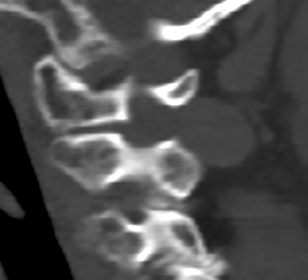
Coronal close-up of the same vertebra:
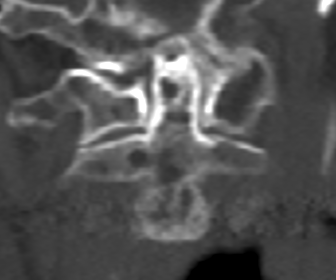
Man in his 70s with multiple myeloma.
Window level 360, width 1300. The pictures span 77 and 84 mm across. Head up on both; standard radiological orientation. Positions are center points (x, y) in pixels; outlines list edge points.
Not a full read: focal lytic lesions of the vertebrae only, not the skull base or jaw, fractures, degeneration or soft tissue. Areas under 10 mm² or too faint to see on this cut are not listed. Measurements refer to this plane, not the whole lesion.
Spine CT, one level in sagittal and coronal reformats, conventional reconstruction; unenhanced low-dose dual-energy scan.
Cervical spine.
Centered on C2. Neighbors in view: C1, C3 and C4.
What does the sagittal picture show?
Osteolytic lesion, 1.2 x 0.4 cm, at center (53, 92).
Osteolytic lesion, 0.7 x 0.3 cm, at center (67, 155).
Osteolytic lesion, 0.4 x 0.3 cm, at center (108, 224).
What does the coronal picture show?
- Osteolytic lesion, 1.0 x 0.5 cm, outline (39, 98) (55, 111) (53, 117) (42, 119) (14, 112) (30, 106).
- Osteolytic lesion, 1.5 x 0.7 cm, outline (257, 65) (263, 76) (243, 117) (237, 121) (226, 118) (218, 109) (225, 94); attenuation near -10 HU.
- Osteolytic lesion, 1.8 x 1.5 cm, outline (166, 149) (172, 149) (176, 154) (177, 164) (185, 163) (184, 153) (192, 157) (192, 163) (173, 186) (173, 195) (163, 208) (165, 215) (156, 219) (154, 216) (164, 190) (158, 181) (158, 167) (152, 160) (135, 167) (127, 157) (136, 151) (144, 151) (152, 157); attenuation near 30 HU.
- Osteolytic lesion, 0.5 x 0.4 cm, at center (169, 89).
- Osteolytic lesion, 0.6 x 0.3 cm, at center (177, 117).
- Osteolytic lesion, 0.6 x 0.3 cm, at center (187, 201).
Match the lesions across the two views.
The lesion at center (53, 92) (sagittal) is the one at center (240, 93) (coronal): 6 mm front to back, 11 mm side to side, 14 mm tall.